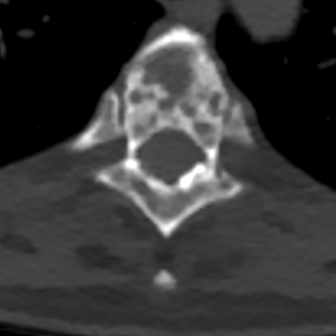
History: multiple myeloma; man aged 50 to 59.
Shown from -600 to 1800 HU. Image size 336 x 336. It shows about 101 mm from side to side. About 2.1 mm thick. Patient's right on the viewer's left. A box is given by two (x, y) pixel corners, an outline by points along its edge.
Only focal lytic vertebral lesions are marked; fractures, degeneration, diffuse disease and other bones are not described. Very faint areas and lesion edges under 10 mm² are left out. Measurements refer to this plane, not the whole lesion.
Axial CT slice, enlarged on the vertebra, virtual monoenergetic reconstruction at 40 keV; non-contrast, dual-layer spectral CT.
Region: thoracic spine.
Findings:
Lytic lesion, 0.4 x 0.3 cm, at (196, 123)-(208, 132).
Summary: one lytic lesion.